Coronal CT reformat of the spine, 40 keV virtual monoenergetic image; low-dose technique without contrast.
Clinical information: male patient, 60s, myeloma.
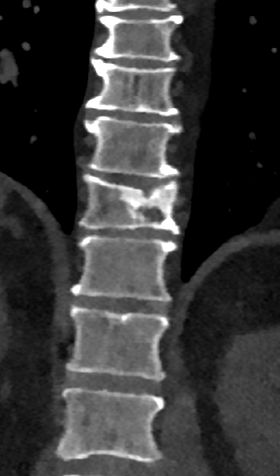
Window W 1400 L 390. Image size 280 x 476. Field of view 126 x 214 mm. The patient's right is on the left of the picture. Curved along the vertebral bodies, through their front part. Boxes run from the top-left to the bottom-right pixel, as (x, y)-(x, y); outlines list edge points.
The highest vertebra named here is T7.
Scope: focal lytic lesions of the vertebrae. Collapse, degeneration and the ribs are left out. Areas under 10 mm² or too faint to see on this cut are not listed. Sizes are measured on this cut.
Vertebrae in view: T7 to L2.
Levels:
T7: (96, 0)-(173, 10)
T8: (96, 16)-(182, 60)
T9: (88, 60)-(176, 114)
T10: (86, 118)-(180, 177)
T11: (79, 176)-(178, 233)
T12: (73, 237)-(176, 300)
L1: (66, 307)-(167, 378)
L2: (57, 388)-(163, 461)
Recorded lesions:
7 x 3 mm osteolytic lesion, at (133, 75)-(139, 90). Osteolytic lesion, 6 x 4 mm, at (96, 207)-(106, 216). 11 x 6 mm osteolytic lesion, at (140, 208)-(163, 220).
In all, three osteolytic lesions on this image. Largest: 11 x 6 mm.